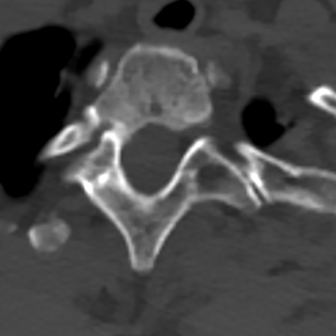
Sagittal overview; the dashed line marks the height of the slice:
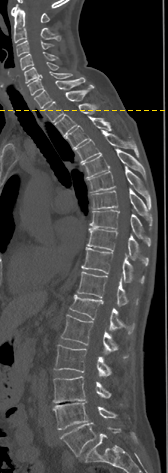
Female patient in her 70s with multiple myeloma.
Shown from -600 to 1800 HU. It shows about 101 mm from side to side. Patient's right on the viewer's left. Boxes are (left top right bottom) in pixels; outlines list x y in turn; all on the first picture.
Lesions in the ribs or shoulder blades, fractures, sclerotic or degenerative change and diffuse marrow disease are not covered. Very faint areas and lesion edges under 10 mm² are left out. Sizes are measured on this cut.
First image: axial CT of the spine, zoomed in, monoenergetic 40 keV image; unenhanced low-dose dual-energy scan.
Levels in the slice: T1, T2 and T3.
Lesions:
4 mm focal lytic lesion, at (151 103 161 116).
8 mm focal lytic lesion, at (200 166 224 187).